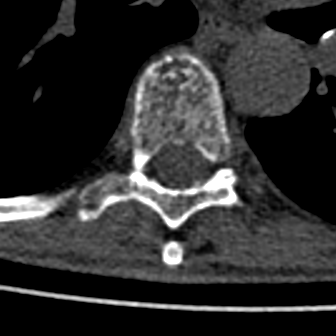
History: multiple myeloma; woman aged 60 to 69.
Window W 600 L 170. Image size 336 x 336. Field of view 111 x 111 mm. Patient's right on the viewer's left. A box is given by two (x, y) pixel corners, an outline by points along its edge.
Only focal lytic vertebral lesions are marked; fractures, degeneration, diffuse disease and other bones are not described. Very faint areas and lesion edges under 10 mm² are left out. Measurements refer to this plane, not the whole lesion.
Axial CT slice, enlarged on the vertebra, conventional image; low-dose technique without contrast.
Region: thoracic spine.
The vertebra's cross-section is at (80, 56)-(238, 225).
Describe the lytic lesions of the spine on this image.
Focal lytic lesion, 9 by 4 mm, at (160, 59)-(185, 72). 8 by 5 mm focal lytic lesion, at (166, 73)-(184, 95).
In all, two focal lytic lesions on this image.